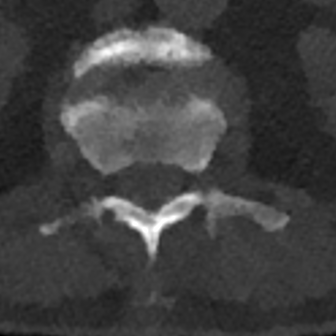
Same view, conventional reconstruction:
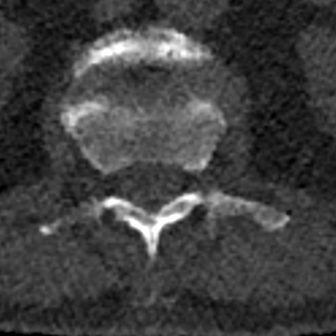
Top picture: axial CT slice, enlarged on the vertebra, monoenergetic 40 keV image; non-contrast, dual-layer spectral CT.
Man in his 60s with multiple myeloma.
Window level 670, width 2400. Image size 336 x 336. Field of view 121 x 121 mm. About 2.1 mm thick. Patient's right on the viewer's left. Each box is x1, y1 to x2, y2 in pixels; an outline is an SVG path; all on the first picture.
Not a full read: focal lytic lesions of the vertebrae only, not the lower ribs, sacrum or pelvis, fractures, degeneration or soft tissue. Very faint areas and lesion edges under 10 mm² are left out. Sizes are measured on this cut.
Lumbar spine.
Vertebra: x1=40 y1=99 x2=288 y2=259.
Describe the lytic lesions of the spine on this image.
No lytic lesion was outlined on this cut.